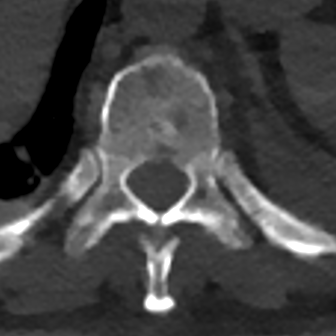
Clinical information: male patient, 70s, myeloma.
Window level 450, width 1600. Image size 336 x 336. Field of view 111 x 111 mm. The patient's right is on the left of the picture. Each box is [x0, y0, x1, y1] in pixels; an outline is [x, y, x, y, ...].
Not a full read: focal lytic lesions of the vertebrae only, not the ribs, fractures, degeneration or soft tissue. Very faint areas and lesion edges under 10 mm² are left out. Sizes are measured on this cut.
Axial CT of the spine, zoomed in, 40 keV virtual monoenergetic image; unenhanced low-dose dual-energy scan.
Region: thoracic spine.
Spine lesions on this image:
7 mm lytic lesion, at [142, 67, 161, 83]. Lytic lesion, 5 mm, at [159, 144, 172, 154]. Lytic lesion, 5 mm, at [174, 113, 186, 127].
Total: three lytic lesions. The largest measures 7 mm.